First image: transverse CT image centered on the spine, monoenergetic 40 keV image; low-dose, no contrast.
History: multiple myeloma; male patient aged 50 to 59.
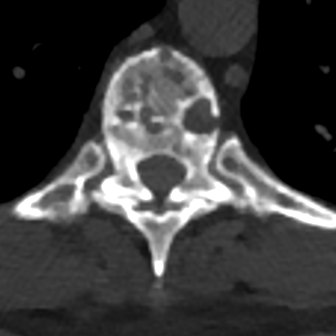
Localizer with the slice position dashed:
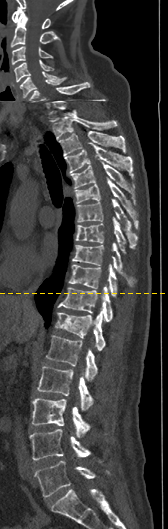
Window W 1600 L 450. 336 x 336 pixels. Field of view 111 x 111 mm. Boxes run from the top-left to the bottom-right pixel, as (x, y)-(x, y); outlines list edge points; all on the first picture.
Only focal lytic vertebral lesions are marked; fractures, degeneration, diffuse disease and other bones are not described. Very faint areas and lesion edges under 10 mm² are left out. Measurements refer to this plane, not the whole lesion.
The slice cuts parts of T10 and T11.
T11 lies at (101, 48)-(242, 203).
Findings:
Focal osteolytic lesion, 6 x 3 mm, at (117, 110)-(133, 118). 8 x 4 mm focal osteolytic lesion, at (122, 78)-(136, 103). Focal osteolytic lesion, 10 x 5 mm, in 2 parts (size of the first), (140, 107)-(162, 133) and (140, 75)-(151, 96). Focal osteolytic lesion, 7 x 4 mm, at (164, 69)-(183, 83). 13 x 11 mm focal osteolytic lesion, at (181, 99)-(219, 133).
Total: five focal osteolytic lesions. Largest: 13 x 11 mm.